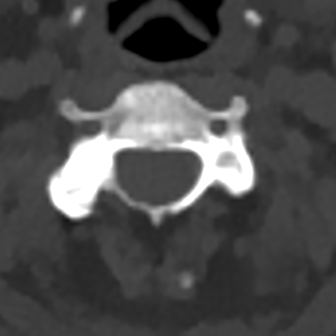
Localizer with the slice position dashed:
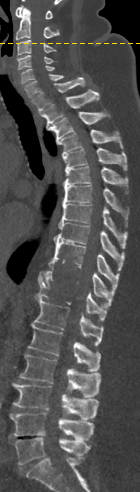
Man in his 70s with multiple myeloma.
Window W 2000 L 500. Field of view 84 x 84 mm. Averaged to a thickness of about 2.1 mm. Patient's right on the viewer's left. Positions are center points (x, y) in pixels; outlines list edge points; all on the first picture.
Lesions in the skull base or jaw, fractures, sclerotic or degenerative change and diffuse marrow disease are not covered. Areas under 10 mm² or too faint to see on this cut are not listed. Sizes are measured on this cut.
First image: axial CT of the spine, zoomed in, 40 keV virtual monoenergetic image; non-contrast, dual-layer spectral CT.
The slice cuts parts of C2 and C3.
Spine lesions on this image:
No lytic lesion was outlined on this cut.